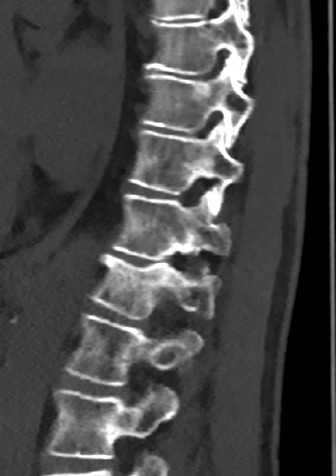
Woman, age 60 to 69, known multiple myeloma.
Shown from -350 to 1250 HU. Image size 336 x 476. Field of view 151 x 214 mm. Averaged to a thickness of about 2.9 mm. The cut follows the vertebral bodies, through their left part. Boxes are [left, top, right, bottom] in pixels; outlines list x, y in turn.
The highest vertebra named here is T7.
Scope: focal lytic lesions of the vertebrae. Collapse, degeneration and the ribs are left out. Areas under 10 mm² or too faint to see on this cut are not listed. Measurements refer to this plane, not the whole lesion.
Sagittal CT reformat of the spine, virtual monoenergetic reconstruction at 40 keV; low-dose technique without contrast.
The image shows T7 to L3.
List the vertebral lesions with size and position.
Focal lytic lesion, 21 by 12 mm, outline [179, 144, 183, 144, 184, 155, 180, 156, 177, 153, 171, 161, 173, 163, 183, 163, 183, 166, 182, 168, 169, 169, 166, 173, 172, 178, 174, 183, 181, 185, 165, 187, 165, 184, 159, 182, 156, 176, 160, 174, 160, 170, 156, 164, 160, 160, 168, 159, 169, 154].
Focal lytic lesion, 7 by 4 mm, at [185, 291, 199, 302].
Focal lytic lesion, 7 by 5 mm, at [100, 366, 114, 378].
Focal lytic lesion, 10 by 7 mm, at [106, 341, 121, 362].